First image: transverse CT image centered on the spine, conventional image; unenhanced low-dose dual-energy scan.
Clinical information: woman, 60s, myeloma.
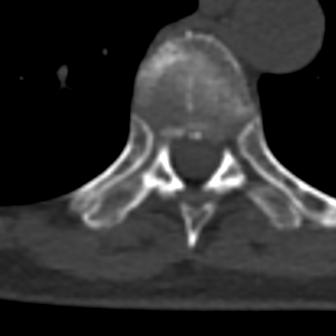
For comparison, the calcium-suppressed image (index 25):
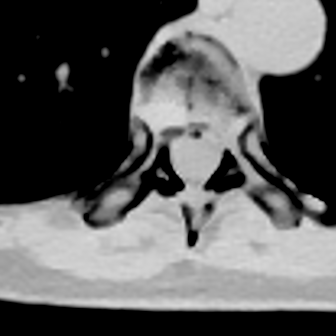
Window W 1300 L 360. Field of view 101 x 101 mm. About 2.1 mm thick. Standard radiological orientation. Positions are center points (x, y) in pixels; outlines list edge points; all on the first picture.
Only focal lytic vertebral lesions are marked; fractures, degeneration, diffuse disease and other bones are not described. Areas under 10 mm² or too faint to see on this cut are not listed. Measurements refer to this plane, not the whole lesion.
Thoracic spine.
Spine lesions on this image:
No lytic lesion was outlined on this cut.